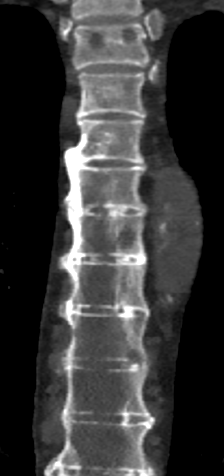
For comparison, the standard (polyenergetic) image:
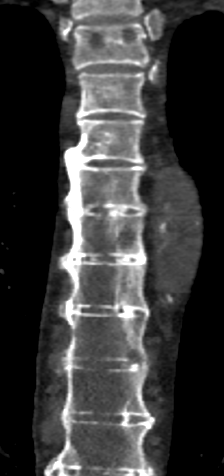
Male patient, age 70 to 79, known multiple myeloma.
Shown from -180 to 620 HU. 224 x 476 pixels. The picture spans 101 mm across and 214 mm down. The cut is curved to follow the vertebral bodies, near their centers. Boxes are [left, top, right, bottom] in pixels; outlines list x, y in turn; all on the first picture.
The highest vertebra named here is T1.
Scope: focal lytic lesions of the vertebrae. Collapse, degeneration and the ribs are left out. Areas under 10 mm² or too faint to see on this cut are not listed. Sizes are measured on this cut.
First image: coronal CT reformat of the spine, virtual monoenergetic reconstruction at 80 keV; low-dose, no contrast.
Vertebrae in view: T1 to T10.
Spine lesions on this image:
| Finding | Size | Location |
|---|---|---|
| lytic lesion | 7 by 6 mm | [90, 33, 102, 46] |
| lytic lesion | 7 by 6 mm | [122, 29, 134, 41] |
| lytic lesion | 8 by 4 mm | [92, 173, 108, 181] |
| lytic lesion | 15 by 13 mm | seen as 2 separate areas, of which the first was measured, [86, 222, 115, 253] and [118, 226, 134, 246] |
| lytic lesion | 21 by 16 mm | [81, 265, 115, 305] |
| lytic lesion | 23 by 20 mm | outline [82, 317, 106, 318, 104, 323, 109, 332, 119, 336, 115, 342, 117, 352, 114, 356, 91, 360, 87, 356, 75, 355, 77, 348, 83, 344, 83, 338, 77, 332] |
| lytic lesion | 27 by 20 mm | outline [78, 369, 105, 369, 110, 373, 119, 373, 122, 380, 128, 384, 128, 388, 124, 390, 125, 400, 114, 411, 94, 412, 77, 409, 73, 373] |
| lytic lesion | 28 by 19 mm | outline [77, 424, 114, 427, 121, 432, 126, 437, 121, 454, 122, 463, 106, 467, 82, 463, 70, 440, 73, 426] |